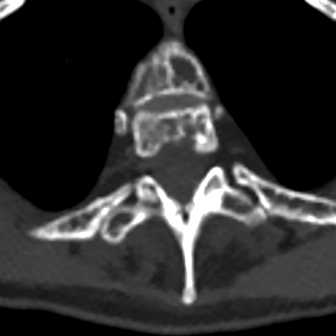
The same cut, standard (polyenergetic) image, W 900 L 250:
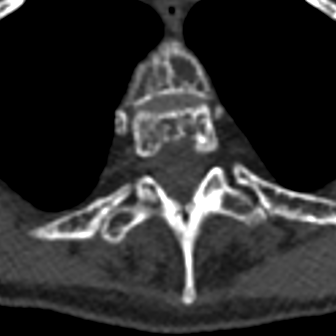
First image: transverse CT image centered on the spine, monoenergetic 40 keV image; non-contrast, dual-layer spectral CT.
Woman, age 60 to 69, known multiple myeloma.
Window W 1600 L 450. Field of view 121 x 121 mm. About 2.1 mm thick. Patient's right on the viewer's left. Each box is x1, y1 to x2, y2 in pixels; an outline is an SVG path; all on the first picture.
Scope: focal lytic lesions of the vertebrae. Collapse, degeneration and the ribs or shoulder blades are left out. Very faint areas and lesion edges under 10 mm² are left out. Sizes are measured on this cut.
Thoracic spine.
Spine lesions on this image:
Focal osteolytic lesion, 1.3 x 0.3 cm, at x1=134 y1=67 x2=152 y2=97. 1.5 x 0.9 cm focal osteolytic lesion, outline M176 56L186 59L192 64L195 68V82L202 85L201 89L196 86L195 82L187 80H183L178 85L175 84V72L170 62Z. Focal osteolytic lesion, 0.8 x 0.4 cm, seen as 2 separate areas, of which the first was measured, x1=183 y1=124 x2=203 y2=134 and x1=161 y1=119 x2=176 y2=136.
Total: three focal osteolytic lesions. Largest: 1.5 x 0.9 cm.